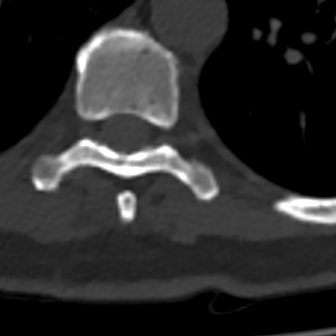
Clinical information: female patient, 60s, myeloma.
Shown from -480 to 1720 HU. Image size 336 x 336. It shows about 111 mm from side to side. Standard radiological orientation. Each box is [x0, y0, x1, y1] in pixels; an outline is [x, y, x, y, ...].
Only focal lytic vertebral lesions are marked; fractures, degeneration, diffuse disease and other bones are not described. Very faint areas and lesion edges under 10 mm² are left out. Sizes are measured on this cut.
Axial CT of the spine, zoomed in, virtual monoenergetic reconstruction at 40 keV; low-dose, no contrast.
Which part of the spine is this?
Region: thoracic spine.
The vertebra's cross-section is at [33, 31, 218, 198].
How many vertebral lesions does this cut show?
No lytic lesion was outlined on this cut.